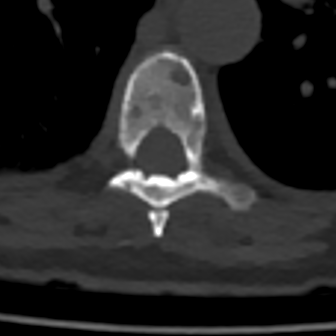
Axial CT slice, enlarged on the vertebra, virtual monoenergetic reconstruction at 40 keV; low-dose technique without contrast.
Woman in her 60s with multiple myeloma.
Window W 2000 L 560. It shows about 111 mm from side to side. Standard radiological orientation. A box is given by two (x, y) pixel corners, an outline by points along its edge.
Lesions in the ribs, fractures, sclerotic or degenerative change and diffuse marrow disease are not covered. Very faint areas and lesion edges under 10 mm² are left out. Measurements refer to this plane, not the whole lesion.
The slice lies in the thoracic spine.
The vertebra's cross-section is at (110, 50)-(254, 209).
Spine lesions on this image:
Focal osteolytic lesion, 7 x 6 mm, at (172, 66)-(189, 85).
Summary: one focal osteolytic lesion.